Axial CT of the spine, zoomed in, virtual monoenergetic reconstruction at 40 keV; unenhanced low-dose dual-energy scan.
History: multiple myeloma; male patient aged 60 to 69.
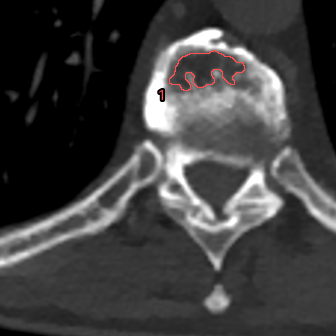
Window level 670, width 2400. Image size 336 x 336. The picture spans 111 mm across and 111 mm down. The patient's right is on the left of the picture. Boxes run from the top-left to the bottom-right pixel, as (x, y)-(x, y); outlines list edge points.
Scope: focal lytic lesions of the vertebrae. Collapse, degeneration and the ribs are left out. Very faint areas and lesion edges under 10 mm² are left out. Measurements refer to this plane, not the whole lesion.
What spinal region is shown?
Region: thoracic spine.
The slice cuts parts of T8, T9 and T10.
Vertebra: (143, 28)-(284, 219).
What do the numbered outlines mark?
1. Osteolytic lesion, 25 x 12 mm, outline (214, 51) (242, 64) (243, 69) (231, 76) (233, 83) (223, 76) (220, 68) (213, 68) (210, 71) (213, 81) (202, 86) (194, 82) (195, 75) (191, 71) (184, 73) (184, 79) (189, 88) (184, 89) (179, 83) (170, 82) (183, 57) (190, 54) (209, 54).